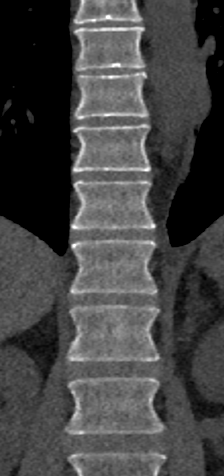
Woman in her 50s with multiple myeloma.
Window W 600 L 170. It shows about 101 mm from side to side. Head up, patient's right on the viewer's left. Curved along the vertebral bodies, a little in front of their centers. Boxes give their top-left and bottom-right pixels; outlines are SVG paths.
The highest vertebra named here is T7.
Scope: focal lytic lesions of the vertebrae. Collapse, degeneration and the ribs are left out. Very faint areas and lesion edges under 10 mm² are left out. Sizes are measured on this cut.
Spine CT, coronal reformat, virtual monoenergetic reconstruction at 80 keV; low-dose, no contrast.
Vertebrae in view: T7 to L3.
Vertebrae:
T7: x1=74 y1=0 x2=140 y2=23; T8: x1=74 y1=26 x2=144 y2=69; T9: x1=75 y1=73 x2=148 y2=118; T10: x1=73 y1=125 x2=150 y2=170; T11: x1=71 y1=181 x2=154 y2=229; T12: x1=70 y1=239 x2=156 y2=294; L1: x1=67 y1=305 x2=158 y2=360; L2: x1=65 y1=379 x2=164 y2=433; L3: x1=69 y1=454 x2=165 y2=475
Findings:
[{"label": "focal osteolytic lesion", "size": "4 x 3 mm", "location": "x1=89 y1=8 x2=98 y2=14"}]